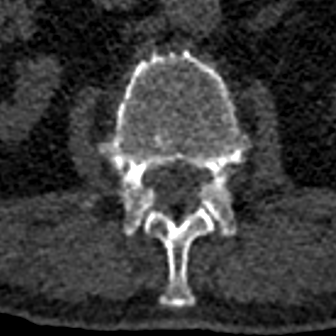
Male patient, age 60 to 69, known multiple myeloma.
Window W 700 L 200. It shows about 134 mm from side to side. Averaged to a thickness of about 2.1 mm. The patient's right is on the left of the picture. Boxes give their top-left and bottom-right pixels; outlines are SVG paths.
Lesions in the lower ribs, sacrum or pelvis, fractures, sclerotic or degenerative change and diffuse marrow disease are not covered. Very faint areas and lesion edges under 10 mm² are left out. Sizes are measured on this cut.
Spine CT, axial close-up, standard (polyenergetic) image; low-dose, no contrast.
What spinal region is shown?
Region: lumbar spine.
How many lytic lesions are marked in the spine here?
One lytic lesion.
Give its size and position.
- 12 x 7 mm lytic lesion, at x1=202 y1=111 x2=225 y2=132; mean about 80 HU.